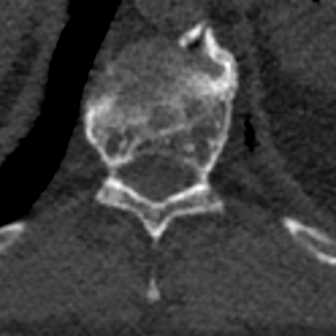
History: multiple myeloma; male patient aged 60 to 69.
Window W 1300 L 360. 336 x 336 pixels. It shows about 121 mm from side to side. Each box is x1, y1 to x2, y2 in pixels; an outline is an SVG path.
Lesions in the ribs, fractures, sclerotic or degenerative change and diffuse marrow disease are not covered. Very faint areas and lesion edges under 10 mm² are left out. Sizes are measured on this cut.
Axial CT of the spine, zoomed in, standard (polyenergetic) image; low-dose technique without contrast.
The slice lies in the thoracic spine.
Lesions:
Lytic lesion, 14 by 9 mm, seen as 3 separate areas, of which the first was measured, x1=192 y1=125 x2=216 y2=160, x1=106 y1=130 x2=121 y2=153 and x1=125 y1=127 x2=133 y2=139.